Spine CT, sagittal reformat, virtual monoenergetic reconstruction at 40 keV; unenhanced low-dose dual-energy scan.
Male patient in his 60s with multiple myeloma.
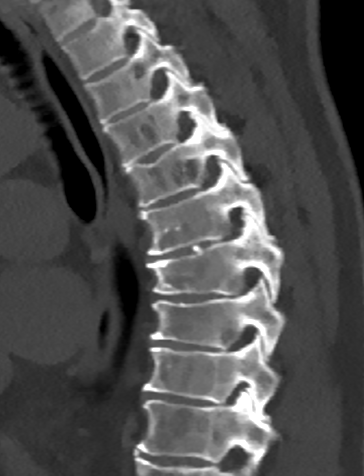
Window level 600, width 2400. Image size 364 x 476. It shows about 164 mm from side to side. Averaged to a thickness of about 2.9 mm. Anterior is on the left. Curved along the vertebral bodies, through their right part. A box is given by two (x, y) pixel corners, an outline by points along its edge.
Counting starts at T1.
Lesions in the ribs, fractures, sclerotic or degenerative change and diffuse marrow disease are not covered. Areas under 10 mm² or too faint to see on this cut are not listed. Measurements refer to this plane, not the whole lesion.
Levels shown: T1 to T11.
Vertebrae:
T1: (40, 0)-(129, 40)
T2: (63, 0)-(157, 79)
T3: (85, 30)-(190, 122)
T4: (104, 72)-(223, 166)
T5: (126, 116)-(248, 206)
T6: (141, 163)-(273, 254)
T7: (148, 216)-(281, 300)
T8: (151, 280)-(284, 355)
T9: (144, 336)-(278, 419)
T10: (137, 391)-(274, 469)
T11: (135, 457)-(247, 475)
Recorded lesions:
| Finding | Size | Location |
|---|---|---|
| lytic lesion | 7 x 4 mm | (135, 64)-(144, 78) |
| lytic lesion | 11 x 5 mm | in 2 parts (size of the first), (128, 123)-(138, 146) and (141, 124)-(153, 141) |
| lytic lesion | 11 x 6 mm | (148, 168)-(166, 189) |
| lytic lesion | 13 x 10 mm | outline (189, 160) (195, 161) (197, 173) (192, 180) (188, 179) (185, 175) (178, 184) (174, 180) (173, 175) (180, 174) (180, 169) (176, 164) (179, 164) (182, 170) (185, 171) (187, 169) (185, 164) |
| lytic lesion | 8 x 3 mm | (161, 363)-(167, 380) |